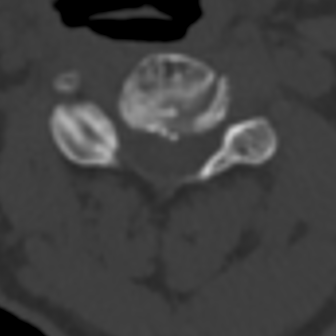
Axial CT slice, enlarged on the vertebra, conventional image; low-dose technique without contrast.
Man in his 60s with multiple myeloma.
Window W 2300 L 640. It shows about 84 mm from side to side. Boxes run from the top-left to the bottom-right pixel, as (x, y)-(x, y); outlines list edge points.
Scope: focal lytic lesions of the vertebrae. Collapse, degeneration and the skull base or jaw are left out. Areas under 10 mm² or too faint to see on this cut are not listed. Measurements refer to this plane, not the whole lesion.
Region: cervical spine.
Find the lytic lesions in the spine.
No focal lytic lesion is marked on this image.